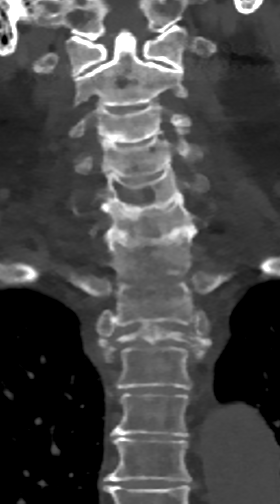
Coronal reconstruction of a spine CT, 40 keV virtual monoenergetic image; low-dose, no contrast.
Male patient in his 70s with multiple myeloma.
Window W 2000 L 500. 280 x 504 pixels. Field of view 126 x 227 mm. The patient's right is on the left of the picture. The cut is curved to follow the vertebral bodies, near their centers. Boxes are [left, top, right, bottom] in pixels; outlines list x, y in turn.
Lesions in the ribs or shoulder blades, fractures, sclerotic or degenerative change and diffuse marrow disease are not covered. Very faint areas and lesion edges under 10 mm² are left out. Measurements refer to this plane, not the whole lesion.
The image shows C1 to T6.
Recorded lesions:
- Focal lytic lesion, 7 by 5 mm, at [115, 77, 130, 88].
- Focal lytic lesion, 20 by 8 mm, outline [114, 182, 117, 182, 137, 198, 142, 197, 140, 193, 143, 189, 151, 190, 154, 194, 154, 199, 150, 202, 140, 203, 121, 200, 114, 187].
- Focal lytic lesion, 8 by 4 mm, at [125, 452, 135, 469].